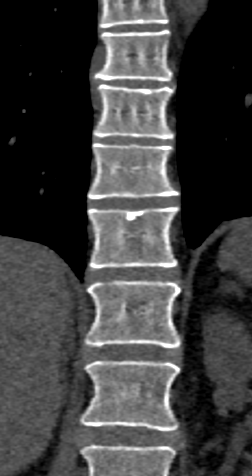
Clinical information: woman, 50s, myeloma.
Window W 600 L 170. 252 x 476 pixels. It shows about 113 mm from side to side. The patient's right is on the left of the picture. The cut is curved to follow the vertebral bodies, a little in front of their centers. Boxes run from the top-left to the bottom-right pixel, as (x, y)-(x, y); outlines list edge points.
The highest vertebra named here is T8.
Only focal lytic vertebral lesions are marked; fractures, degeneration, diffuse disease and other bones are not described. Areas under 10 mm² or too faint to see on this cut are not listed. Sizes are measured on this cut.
Spine CT, coronal reformat, conventional reconstruction; non-contrast, dual-layer spectral CT.
Vertebrae in view: T8 to L3.
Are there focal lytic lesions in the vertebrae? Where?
Osteolytic lesion, partly shown, at (123, 0)-(133, 12). Osteolytic lesion, 8 x 4 mm, at (128, 45)-(137, 63). 8 x 4 mm osteolytic lesion, at (145, 42)-(155, 58). Osteolytic lesion, 6 x 4 mm, in 2 parts (size of the first), (121, 105)-(129, 116) and (138, 106)-(146, 122). 12 x 6 mm osteolytic lesion, at (119, 162)-(135, 184). Osteolytic lesion, 13 x 7 mm, at (125, 296)-(145, 324). Osteolytic lesion, 11 x 8 mm, at (141, 382)-(164, 400).
Summary: seven osteolytic lesions.